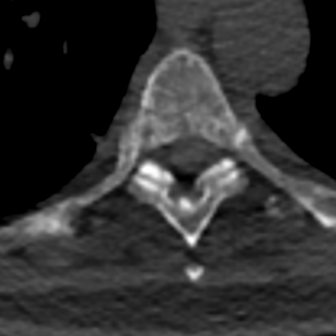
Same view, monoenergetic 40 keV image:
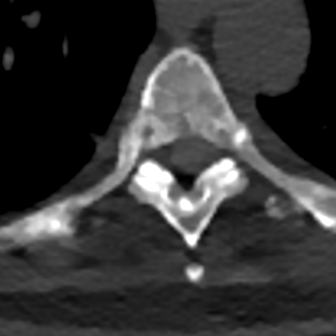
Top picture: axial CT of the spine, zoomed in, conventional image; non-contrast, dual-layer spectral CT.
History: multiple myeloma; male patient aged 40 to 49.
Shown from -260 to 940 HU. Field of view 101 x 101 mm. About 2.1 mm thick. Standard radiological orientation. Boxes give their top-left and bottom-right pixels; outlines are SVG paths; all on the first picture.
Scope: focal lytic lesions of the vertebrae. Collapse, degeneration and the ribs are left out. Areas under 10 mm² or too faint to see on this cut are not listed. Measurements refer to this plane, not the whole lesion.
Thoracic spine.
Levels in the slice: T5 and T6.
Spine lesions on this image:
| Label | Size on this cut | Position |
|---|---|---|
| focal osteolytic lesion | 1.0 x 0.5 cm | x1=200 y1=90 x2=222 y2=117 |